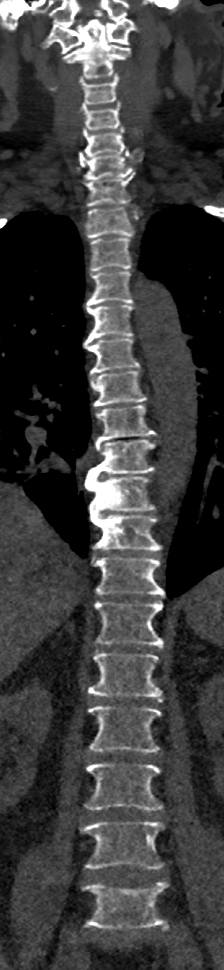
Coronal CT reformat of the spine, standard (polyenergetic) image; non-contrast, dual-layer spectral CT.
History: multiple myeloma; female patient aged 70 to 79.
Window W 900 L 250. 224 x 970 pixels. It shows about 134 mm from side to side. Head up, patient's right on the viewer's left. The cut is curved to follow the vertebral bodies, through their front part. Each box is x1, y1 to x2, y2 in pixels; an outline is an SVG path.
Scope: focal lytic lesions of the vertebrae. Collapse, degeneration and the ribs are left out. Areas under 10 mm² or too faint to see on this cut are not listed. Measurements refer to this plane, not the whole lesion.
The image shows C1 to L5.
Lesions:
0.6 x 0.5 cm focal osteolytic lesion, at x1=97 y1=65 x2=105 y2=74. Focal osteolytic lesion, 0.8 x 0.4 cm, at x1=98 y1=142 x2=110 y2=148. Focal osteolytic lesion, 0.5 x 0.3 cm, at x1=100 y1=166 x2=107 y2=170. 1.0 x 0.5 cm focal osteolytic lesion, at x1=110 y1=286 x2=124 y2=295. 0.5 x 0.4 cm focal osteolytic lesion, at x1=116 y1=312 x2=124 y2=318. 0.8 x 0.4 cm focal osteolytic lesion, at x1=102 y1=351 x2=108 y2=364. Focal osteolytic lesion, 1.2 x 0.6 cm, at x1=127 y1=411 x2=137 y2=429; mean about 70 HU. 1.0 x 0.6 cm focal osteolytic lesion, at x1=126 y1=526 x2=135 y2=541; mean about 70 HU.
In all, eight focal osteolytic lesions on this image. The largest measures 1.2 x 0.6 cm.